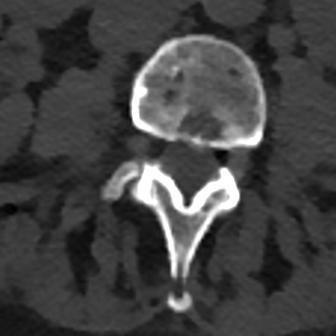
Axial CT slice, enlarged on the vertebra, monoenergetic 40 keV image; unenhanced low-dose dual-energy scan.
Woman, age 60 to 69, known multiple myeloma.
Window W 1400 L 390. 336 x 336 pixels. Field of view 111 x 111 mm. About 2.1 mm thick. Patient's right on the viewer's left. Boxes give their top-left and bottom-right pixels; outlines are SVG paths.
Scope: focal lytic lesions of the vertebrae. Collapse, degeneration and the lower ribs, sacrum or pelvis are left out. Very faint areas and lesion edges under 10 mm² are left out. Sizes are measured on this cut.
Region: lumbar spine.
Vertebra: x1=133 y1=35 x2=265 y2=309.
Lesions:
7 mm focal lytic lesion, at x1=171 y1=277 x2=185 y2=297. Focal lytic lesion, 15 mm, at x1=177 y1=110 x2=222 y2=140.
In all, two focal lytic lesions on this image. Largest: 15 mm.